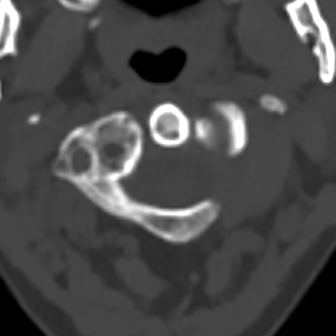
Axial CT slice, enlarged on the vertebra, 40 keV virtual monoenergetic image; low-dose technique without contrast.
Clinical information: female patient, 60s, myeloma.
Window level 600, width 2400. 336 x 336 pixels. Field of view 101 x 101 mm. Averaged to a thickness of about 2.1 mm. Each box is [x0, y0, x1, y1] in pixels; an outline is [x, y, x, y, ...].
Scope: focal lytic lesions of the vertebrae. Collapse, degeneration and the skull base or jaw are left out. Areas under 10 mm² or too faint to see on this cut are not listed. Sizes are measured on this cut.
The slice cuts parts of C1 and C2.
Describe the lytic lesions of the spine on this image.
- 6 x 4 mm focal osteolytic lesion, at [102, 144, 123, 156].